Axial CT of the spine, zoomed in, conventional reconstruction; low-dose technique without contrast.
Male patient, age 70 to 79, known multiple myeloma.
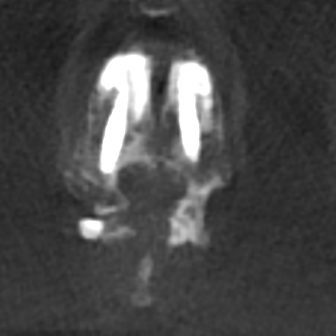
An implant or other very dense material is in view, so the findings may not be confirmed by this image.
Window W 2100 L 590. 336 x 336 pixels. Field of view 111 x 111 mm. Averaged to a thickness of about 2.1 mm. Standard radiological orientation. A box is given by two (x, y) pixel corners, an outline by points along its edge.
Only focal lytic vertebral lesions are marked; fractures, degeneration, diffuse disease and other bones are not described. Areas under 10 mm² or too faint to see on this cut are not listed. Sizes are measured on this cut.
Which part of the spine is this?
Region: thoracic spine.
The vertebra's cross-section is at (66, 43)-(231, 243).
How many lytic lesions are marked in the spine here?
No lytic lesion was outlined on this cut.